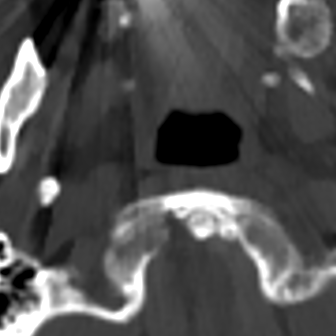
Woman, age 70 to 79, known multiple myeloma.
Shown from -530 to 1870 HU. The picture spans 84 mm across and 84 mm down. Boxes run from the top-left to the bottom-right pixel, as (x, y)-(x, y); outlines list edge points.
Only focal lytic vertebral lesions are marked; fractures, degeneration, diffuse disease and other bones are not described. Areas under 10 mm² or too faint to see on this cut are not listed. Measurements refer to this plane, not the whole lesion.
Axial CT of the spine, zoomed in, virtual monoenergetic reconstruction at 40 keV; low-dose, no contrast.
Levels in the slice: C1 and C2.
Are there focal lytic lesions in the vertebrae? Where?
No lytic lesion was outlined on this cut.